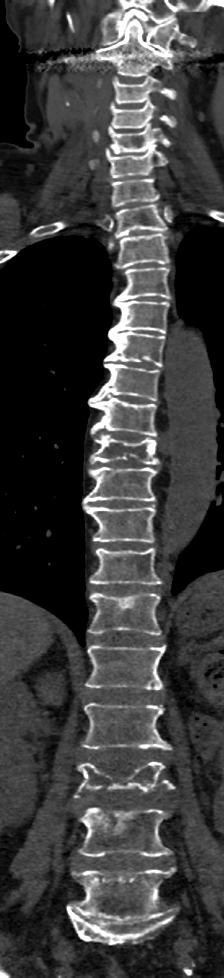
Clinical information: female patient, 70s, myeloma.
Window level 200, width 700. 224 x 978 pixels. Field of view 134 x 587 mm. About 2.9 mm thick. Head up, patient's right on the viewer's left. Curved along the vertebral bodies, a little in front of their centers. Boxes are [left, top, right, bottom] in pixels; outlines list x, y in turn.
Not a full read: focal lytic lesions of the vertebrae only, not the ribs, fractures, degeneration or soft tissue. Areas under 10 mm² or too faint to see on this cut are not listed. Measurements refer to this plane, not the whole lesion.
Coronal CT reformat of the spine, conventional reconstruction; low-dose technique without contrast.
Vertebrae in view: C1 to L5.
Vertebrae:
C1: [103, 10, 196, 55]; C2: [93, 19, 173, 76]; C3: [113, 76, 176, 104]; C4: [111, 101, 176, 128]; C5: [93, 125, 170, 152]; C6: [90, 147, 167, 177]; C7: [112, 179, 159, 206]; T1: [116, 205, 166, 237]; T2: [117, 234, 168, 268]; T3: [116, 268, 170, 299]; T4: [111, 301, 168, 332]; T5: [106, 332, 163, 365]; T6: [92, 364, 159, 400]; T7: [90, 398, 155, 435]; T8: [90, 435, 158, 463]; T9: [83, 467, 155, 502]; T10: [85, 507, 155, 541]; T11: [90, 549, 160, 583]; T12: [88, 594, 160, 634]; L1: [85, 646, 164, 689]; L2: [82, 703, 171, 749]; L3: [74, 762, 174, 798]; L4: [78, 808, 171, 855]; L5: [68, 868, 175, 919]
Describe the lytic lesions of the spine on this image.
Osteolytic lesion, 5 x 3 mm, at [126, 88, 133, 93]. Osteolytic lesion, 9 x 7 mm, at [130, 135, 144, 146]. 10 x 6 mm osteolytic lesion, at [134, 214, 149, 224]. 8 x 5 mm osteolytic lesion, at [150, 348, 159, 360]. Osteolytic lesion, 6 x 4 mm, at [141, 422, 147, 430]. Osteolytic lesion, 29 x 10 mm, at [99, 443, 146, 460]. 11 x 8 mm osteolytic lesion, at [128, 472, 144, 485]. 4 x 3 mm osteolytic lesion, at [142, 521, 147, 527]. Osteolytic lesion, 15 x 13 mm, at [128, 554, 149, 577]. Osteolytic lesion, 36 x 12 mm, seen as 3 separate areas, of which the first was measured, outline [114, 763, 145, 764, 135, 767, 131, 771, 131, 776, 122, 775, 121, 780, 118, 782, 113, 780, 108, 784, 99, 784, 90, 781, 91, 775, 88, 773, 86, 769, 87, 768, 89, 771, 92, 770, 95, 774, 111, 780, 112, 777, 109, 774, 109, 769], [133, 767, 153, 781] and [83, 788, 97, 798]. 17 x 11 mm osteolytic lesion, at [127, 813, 150, 834].
Total: eleven osteolytic lesions. The largest measures 36 x 12 mm.